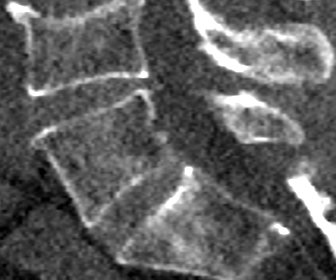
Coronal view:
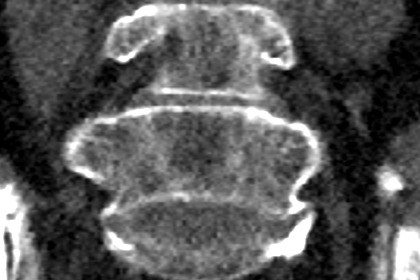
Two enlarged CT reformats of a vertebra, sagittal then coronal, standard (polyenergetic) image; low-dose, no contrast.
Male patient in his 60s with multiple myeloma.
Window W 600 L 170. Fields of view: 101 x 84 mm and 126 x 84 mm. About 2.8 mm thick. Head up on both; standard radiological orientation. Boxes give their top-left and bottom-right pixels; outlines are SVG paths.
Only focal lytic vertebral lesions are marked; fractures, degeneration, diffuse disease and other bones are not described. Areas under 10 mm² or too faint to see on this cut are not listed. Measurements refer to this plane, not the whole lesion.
The pictures show the lumbar spine.
The pictures are centered on L5. Neighbors in view: L4.
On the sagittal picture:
| Finding | Size | Location |
|---|---|---|
| lytic lesion | 1.6 x 1.2 cm | x1=88 y1=22 x2=134 y2=69 |
| lytic lesion | 1.4 x 0.9 cm | outline M139 120L144 122L159 147V156L154 163L148 161L147 149H143L138 155L129 152L131 138L121 136L126 131L127 124Z |
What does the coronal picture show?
| Label | Size on this cut | Position |
|---|---|---|
| lytic lesion | 1.7 x 1.3 cm | x1=171 y1=136 x2=225 y2=179 |
| lytic lesion | 0.9 x 0.5 cm | x1=276 y1=160 x2=304 y2=177 |
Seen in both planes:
Sagittal x1=121 y1=120 x2=159 y2=163 matches coronal x1=171 y1=136 x2=225 y2=179; AP 12 mm, transverse 16 mm, craniocaudal 13 mm.